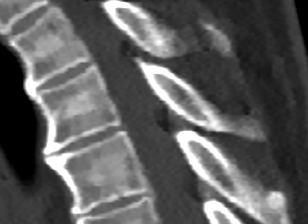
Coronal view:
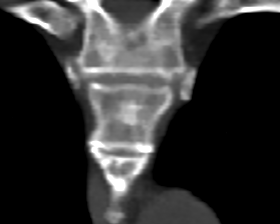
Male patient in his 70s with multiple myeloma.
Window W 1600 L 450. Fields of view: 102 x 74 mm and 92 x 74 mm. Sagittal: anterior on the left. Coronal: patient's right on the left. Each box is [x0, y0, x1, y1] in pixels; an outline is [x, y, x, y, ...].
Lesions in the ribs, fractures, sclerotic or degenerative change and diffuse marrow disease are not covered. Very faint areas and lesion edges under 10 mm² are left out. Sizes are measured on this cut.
Sagittal and coronal CT close-ups of one vertebra, virtual monoenergetic reconstruction at 40 keV; unenhanced low-dose dual-energy scan.
Region: thoracic spine.
Centered on T3. Also in view: T1, T2, T4 and T5.
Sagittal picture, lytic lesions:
No lytic lesion was outlined on this cut.
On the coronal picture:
No lytic lesion is recorded on this cut.